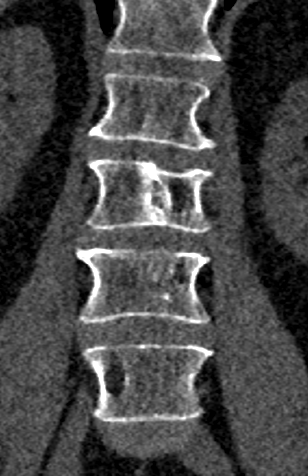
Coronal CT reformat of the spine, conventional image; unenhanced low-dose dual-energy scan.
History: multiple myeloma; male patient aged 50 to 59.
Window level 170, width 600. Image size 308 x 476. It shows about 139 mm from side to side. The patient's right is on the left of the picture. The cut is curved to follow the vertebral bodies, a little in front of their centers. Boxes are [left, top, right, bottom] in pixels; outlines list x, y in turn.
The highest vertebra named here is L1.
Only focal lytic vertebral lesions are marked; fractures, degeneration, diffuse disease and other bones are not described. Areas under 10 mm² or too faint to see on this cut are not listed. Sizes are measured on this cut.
The image shows L1 to L5.
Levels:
L1: [108, 0, 219, 60]
L2: [90, 74, 213, 149]
L3: [87, 160, 211, 231]
L4: [76, 248, 209, 323]
L5: [84, 345, 211, 421]
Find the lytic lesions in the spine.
21 x 8 mm focal lytic lesion, outline [134, 86, 139, 90, 141, 99, 140, 105, 144, 107, 141, 112, 144, 119, 140, 124, 138, 131, 135, 131, 126, 124, 126, 122, 129, 121, 127, 114, 132, 108, 132, 101, 129, 95]; mean about 10 HU. Focal lytic lesion, 16 x 10 mm, seen as 2 separate areas, of which the first was measured, outline [175, 178, 182, 180, 183, 183, 187, 185, 193, 198, 191, 207, 184, 208, 179, 212, 173, 211, 173, 195, 168, 186] and [151, 197, 163, 205]; mean about -30 HU. Focal lytic lesion, 6 x 3 mm, seen as 2 separate areas, of which the first was measured, [174, 275, 187, 282] and [175, 263, 185, 270]. 16 x 9 mm focal lytic lesion, outline [112, 362, 119, 362, 121, 369, 124, 371, 124, 380, 122, 382, 124, 388, 117, 396, 114, 396, 108, 391, 108, 385, 105, 381, 105, 374]; mean about -40 HU.
Summary: four focal lytic lesions. The largest measures 21 x 8 mm.